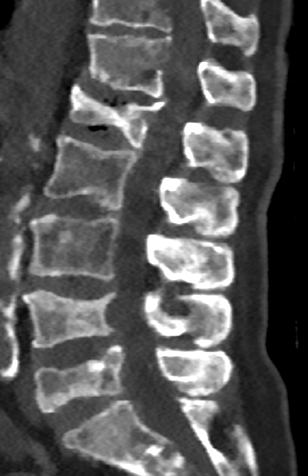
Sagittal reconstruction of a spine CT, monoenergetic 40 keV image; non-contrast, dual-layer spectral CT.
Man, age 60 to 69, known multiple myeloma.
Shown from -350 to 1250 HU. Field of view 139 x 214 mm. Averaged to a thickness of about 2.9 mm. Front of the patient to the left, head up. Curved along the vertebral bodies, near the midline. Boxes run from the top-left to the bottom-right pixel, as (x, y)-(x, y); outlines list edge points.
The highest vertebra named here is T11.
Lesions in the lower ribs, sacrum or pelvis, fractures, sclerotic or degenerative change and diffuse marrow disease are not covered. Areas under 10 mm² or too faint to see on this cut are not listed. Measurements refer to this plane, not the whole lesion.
The image shows T11 to L5.
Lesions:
- 0.8 x 0.5 cm focal osteolytic lesion, at (141, 69)-(155, 84).
- 2.4 x 1.9 cm focal osteolytic lesion, in 2 parts (size of the first), outline (79, 223) (81, 226) (77, 228) (77, 235) (85, 232) (89, 227) (97, 227) (100, 233) (111, 232) (109, 248) (99, 270) (95, 270) (93, 264) (87, 260) (79, 262) (76, 266) (67, 262) (67, 253) (75, 236) (71, 232) (71, 228) (74, 224) and outline (58, 222) (65, 222) (65, 228) (57, 232) (57, 240) (51, 244) (51, 264) (50, 266) (47, 266) (43, 262) (43, 256) (41, 254) (43, 249) (43, 236) (48, 234) (52, 227).
- 1.5 x 1.2 cm focal osteolytic lesion, outline (40, 311) (57, 312) (64, 315) (66, 317) (66, 330) (63, 333) (50, 332) (48, 339) (46, 339) (39, 329).
- 1.8 x 1.1 cm focal osteolytic lesion, outline (42, 372) (55, 372) (61, 383) (68, 372) (74, 372) (79, 378) (66, 387) (68, 391) (61, 391) (58, 388) (50, 395) (45, 395) (43, 383) (41, 381).
- 0.8 x 0.4 cm focal osteolytic lesion, at (102, 370)-(111, 387).